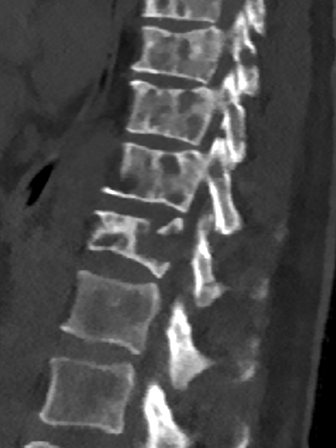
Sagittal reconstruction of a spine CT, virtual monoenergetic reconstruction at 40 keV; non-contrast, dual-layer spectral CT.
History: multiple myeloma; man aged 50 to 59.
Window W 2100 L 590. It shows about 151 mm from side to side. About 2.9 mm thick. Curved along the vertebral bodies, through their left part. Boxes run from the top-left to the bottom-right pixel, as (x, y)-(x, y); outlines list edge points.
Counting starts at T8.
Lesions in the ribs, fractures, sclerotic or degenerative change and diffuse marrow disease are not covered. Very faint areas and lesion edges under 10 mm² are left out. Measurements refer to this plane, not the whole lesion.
Levels shown: T8 to L2.
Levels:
T8: (144, 0)-(264, 32)
T9: (131, 15)-(258, 95)
T10: (127, 74)-(245, 166)
T11: (103, 138)-(241, 233)
T12: (88, 211)-(221, 307)
L1: (62, 271)-(251, 388)
L2: (40, 357)-(247, 447)
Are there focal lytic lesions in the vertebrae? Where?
Focal osteolytic lesion, partly visible, at (157, 0)-(167, 7). Focal osteolytic lesion, 6 x 2 mm, at (177, 2)-(182, 14). Focal osteolytic lesion, 15 x 8 mm, seen as 2 separate areas, of which the first was measured, outline (171, 36) (175, 40) (188, 41) (189, 51) (186, 55) (186, 59) (183, 60) (179, 56) (177, 44) (171, 42) (164, 43) (162, 37) and (151, 54)-(169, 68). Focal osteolytic lesion, 8 x 6 mm, at (240, 50)-(256, 66). 12 x 8 mm focal osteolytic lesion, seen as 3 separate areas, of which the first was measured, (178, 90)-(201, 112), (181, 114)-(202, 138) and (151, 106)-(169, 124). 19 x 9 mm focal osteolytic lesion, outline (127, 174) (136, 177) (141, 186) (145, 182) (149, 182) (151, 184) (149, 189) (141, 196) (134, 190) (125, 193) (119, 189) (114, 189) (110, 185). 10 x 7 mm focal osteolytic lesion, at (160, 154)-(179, 174). 10 x 7 mm focal osteolytic lesion, at (165, 186)-(184, 203). Focal osteolytic lesion, 15 x 5 mm, at (94, 234)-(126, 245). 20 x 15 mm focal osteolytic lesion, at (137, 224)-(173, 261).
Summary: ten focal osteolytic lesions.